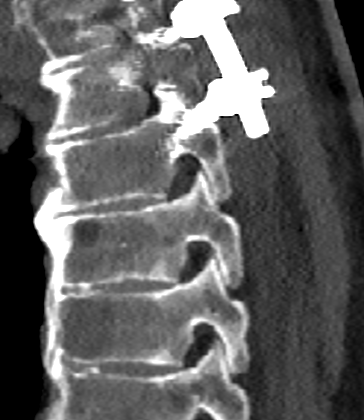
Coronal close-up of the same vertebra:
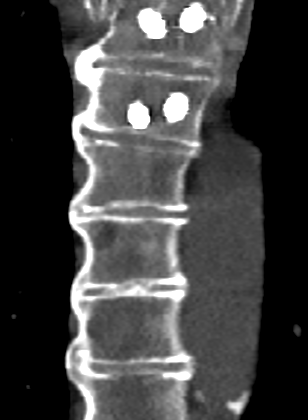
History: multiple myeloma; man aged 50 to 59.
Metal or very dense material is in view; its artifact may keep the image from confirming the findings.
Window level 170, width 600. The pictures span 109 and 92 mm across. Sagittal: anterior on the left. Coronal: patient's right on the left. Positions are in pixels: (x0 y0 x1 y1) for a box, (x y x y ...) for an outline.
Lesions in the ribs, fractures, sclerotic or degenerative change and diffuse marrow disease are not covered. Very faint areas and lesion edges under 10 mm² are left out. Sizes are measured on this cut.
Sagittal and coronal CT close-ups of one vertebra, monoenergetic 80 keV image; unenhanced low-dose dual-energy scan.
Region: thoracic spine.
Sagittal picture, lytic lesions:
0.9 x 0.8 cm focal lytic lesion, at (73 220 98 246). 1.9 x 1.5 cm focal lytic lesion, at (62 299 113 358). Focal lytic lesion, 1.0 x 0.5 cm, at (67 384 84 416).
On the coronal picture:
1.3 x 1.0 cm focal lytic lesion, in 2 parts (size of the first), (102 247 145 281) and (93 222 118 249). 2.3 x 1.8 cm focal lytic lesion, outline (118 298 155 301 159 309 158 313 145 315 145 331 151 337 150 345 127 359 105 357 104 351 96 347 87 332 87 323 95 315 99 303). Focal lytic lesion, partly shown, at (102 374 156 419).
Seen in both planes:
Sagittal (62 299 113 358) matches coronal (87 298 159 359); AP 15 mm, transverse 22 mm, craniocaudal 18 mm.